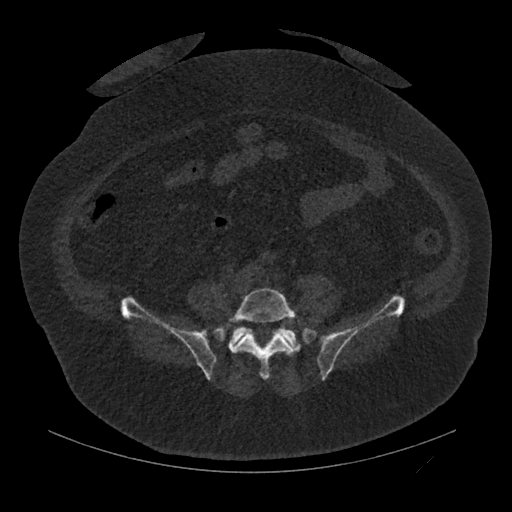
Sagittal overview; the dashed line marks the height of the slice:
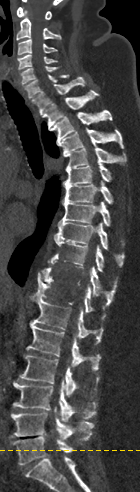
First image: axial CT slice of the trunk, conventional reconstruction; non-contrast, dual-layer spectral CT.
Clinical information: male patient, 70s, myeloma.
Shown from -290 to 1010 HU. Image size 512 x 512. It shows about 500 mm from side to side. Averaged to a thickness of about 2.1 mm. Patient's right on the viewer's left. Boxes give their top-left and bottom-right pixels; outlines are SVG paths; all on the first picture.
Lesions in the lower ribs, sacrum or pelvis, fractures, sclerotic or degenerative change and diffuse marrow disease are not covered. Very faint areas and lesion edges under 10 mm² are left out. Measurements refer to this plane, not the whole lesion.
This is L5.
L5 lies at x1=230 y1=288 x2=294 y2=378.
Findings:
No lytic lesion was outlined on this cut.